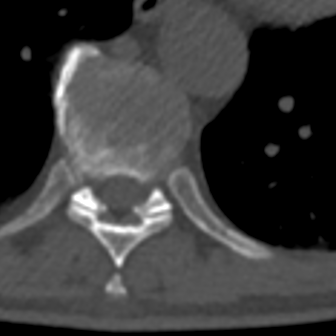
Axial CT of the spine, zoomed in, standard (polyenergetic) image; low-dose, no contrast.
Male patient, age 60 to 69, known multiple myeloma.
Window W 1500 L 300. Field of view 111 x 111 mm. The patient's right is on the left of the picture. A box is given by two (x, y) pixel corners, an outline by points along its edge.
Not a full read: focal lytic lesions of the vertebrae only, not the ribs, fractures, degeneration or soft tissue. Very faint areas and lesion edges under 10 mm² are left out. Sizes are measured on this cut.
Region: thoracic spine.
The slice cuts parts of T9 and T10.
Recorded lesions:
No focal lytic lesion is marked on this image.